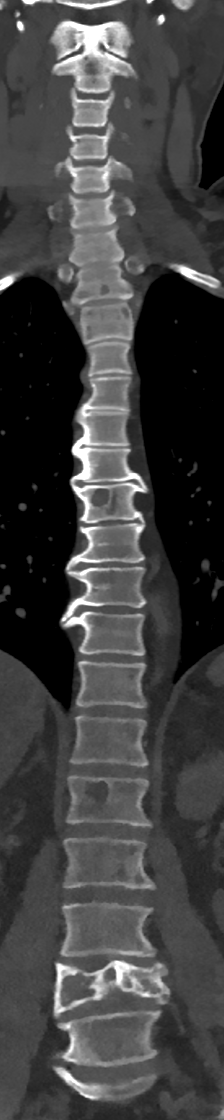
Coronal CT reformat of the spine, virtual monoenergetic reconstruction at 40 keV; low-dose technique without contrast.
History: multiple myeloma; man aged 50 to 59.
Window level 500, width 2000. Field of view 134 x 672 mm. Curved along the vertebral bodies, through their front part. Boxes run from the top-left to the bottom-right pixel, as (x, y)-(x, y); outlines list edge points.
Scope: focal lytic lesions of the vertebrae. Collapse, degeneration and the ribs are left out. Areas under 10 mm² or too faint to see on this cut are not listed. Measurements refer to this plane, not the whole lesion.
The image shows C1 to L5.
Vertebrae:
C1: (53, 21)-(128, 57)
C2: (53, 39)-(134, 92)
C3: (70, 90)-(113, 126)
C4: (66, 126)-(113, 158)
C5: (55, 158)-(131, 193)
C6: (48, 193)-(135, 228)
C7: (69, 229)-(123, 265)
T1: (71, 265)-(131, 303)
T2: (80, 303)-(133, 343)
T3: (88, 342)-(130, 375)
T4: (82, 377)-(130, 410)
T5: (74, 412)-(128, 447)
T6: (72, 448)-(141, 481)
T7: (74, 484)-(146, 522)
T8: (68, 524)-(144, 566)
T9: (64, 567)-(145, 617)
T10: (65, 612)-(144, 654)
T11: (77, 661)-(146, 707)
T12: (70, 715)-(148, 766)
L1: (66, 776)-(150, 825)
L2: (64, 838)-(152, 888)
L3: (61, 903)-(154, 955)
L4: (54, 960)-(169, 1014)
L5: (59, 1011)-(159, 1065)
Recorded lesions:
8 by 6 mm osteolytic lesion, at (87, 62)-(97, 74). 6 by 5 mm osteolytic lesion, at (100, 285)-(108, 294). Osteolytic lesion, 6 by 4 mm, at (121, 308)-(128, 316). Osteolytic lesion, 13 by 10 mm, seen as 2 separate areas, of which the first was measured, (92, 489)-(109, 507) and (107, 495)-(116, 514). 18 by 14 mm osteolytic lesion, at (85, 781)-(107, 807). Osteolytic lesion, 8 by 6 mm, at (116, 864)-(126, 876). 5 by 3 mm osteolytic lesion, at (136, 874)-(141, 882). Osteolytic lesion, 22 by 15 mm, seen as 2 separate areas, of which the first was measured, (62, 974)-(94, 1000) and (106, 969)-(115, 979).
Summary: eight osteolytic lesions. The largest measures 22 by 15 mm.